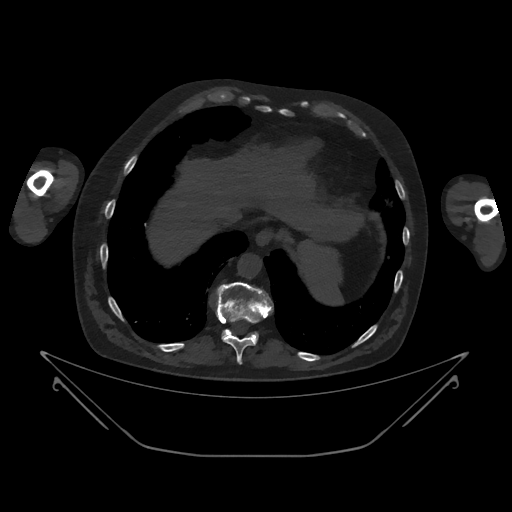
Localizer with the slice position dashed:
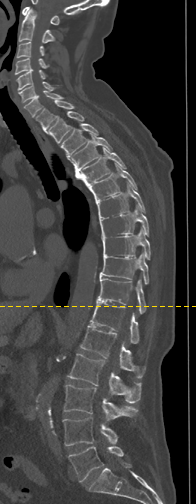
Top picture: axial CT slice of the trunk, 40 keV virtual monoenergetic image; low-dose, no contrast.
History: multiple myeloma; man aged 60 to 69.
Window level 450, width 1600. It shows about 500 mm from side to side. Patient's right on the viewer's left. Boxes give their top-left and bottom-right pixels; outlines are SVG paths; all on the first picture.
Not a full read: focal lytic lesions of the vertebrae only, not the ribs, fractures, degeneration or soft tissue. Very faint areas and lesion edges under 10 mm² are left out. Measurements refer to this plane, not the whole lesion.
The slice cuts parts of T11 and T12.
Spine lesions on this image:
[{"label": "focal lytic lesion", "size": "34 x 16 mm", "location": "outline M235 286H242L246 290L247 289L252 292L254 291V296L250 297L246 301L242 296L238 299H231L229 297L223 303V292L226 289H231Z"}]